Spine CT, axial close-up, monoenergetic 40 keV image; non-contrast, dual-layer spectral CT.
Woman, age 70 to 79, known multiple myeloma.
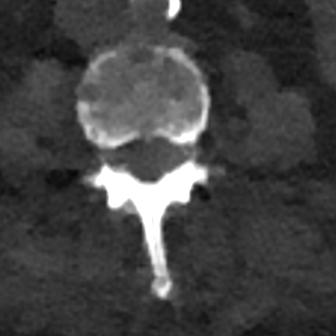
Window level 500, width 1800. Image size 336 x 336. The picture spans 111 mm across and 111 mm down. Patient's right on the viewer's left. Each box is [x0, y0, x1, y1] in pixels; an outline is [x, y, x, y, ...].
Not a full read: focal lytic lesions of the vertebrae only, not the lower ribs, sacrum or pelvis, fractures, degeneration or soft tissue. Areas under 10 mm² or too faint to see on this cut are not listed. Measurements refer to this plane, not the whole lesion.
The slice lies in the lumbar spine.
Vertebra: [78, 42, 210, 296].
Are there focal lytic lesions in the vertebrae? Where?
1.0 x 0.5 cm osteolytic lesion, at [78, 84, 105, 100]. Osteolytic lesion, 0.9 x 0.6 cm, at [128, 46, 153, 65].
Summary: two osteolytic lesions.